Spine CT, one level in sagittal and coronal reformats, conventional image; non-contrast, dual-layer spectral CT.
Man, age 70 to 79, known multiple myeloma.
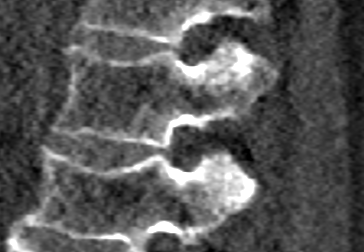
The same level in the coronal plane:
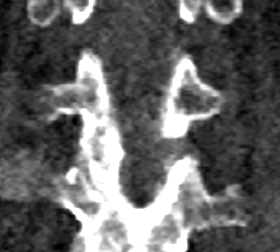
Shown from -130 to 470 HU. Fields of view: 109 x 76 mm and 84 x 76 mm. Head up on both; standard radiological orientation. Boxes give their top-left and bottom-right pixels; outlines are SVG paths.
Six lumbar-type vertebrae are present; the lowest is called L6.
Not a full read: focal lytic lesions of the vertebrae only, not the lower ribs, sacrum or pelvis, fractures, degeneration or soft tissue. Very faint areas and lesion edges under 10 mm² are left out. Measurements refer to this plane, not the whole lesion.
The pictures show the thoracic and lumbar spine.
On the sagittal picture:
Lytic lesion, 12 x 9 mm, at x1=106 y1=95 x2=138 y2=131; about 30 HU inside. Lytic lesion, 9 x 6 mm, at x1=186 y1=93 x2=214 y2=111. Lytic lesion, 12 x 5 mm, at x1=105 y1=183 x2=146 y2=202; about -30 HU inside.
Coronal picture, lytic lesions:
8 x 5 mm lytic lesion, at x1=179 y1=90 x2=202 y2=109.
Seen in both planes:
The lesion at x1=186 y1=93 x2=214 y2=111 (sagittal) is the one at x1=179 y1=90 x2=202 y2=109 (coronal): 8 mm front to back, 7 mm side to side, 6 mm tall.